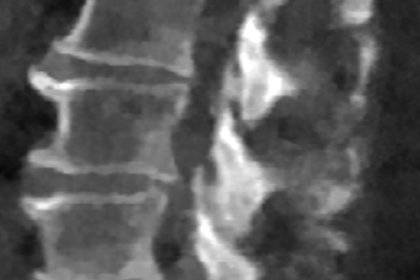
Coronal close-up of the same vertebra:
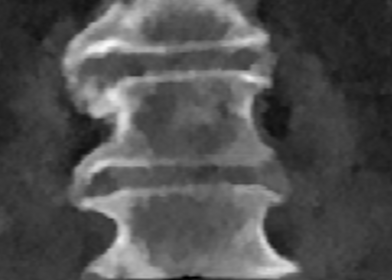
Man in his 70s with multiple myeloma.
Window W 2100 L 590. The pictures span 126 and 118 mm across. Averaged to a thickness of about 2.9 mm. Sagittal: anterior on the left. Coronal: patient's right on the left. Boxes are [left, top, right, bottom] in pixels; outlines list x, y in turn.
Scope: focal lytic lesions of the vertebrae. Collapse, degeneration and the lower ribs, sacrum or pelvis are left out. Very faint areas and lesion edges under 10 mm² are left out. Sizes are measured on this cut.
Spine CT, one level in sagittal and coronal reformats, 40 keV virtual monoenergetic image; low-dose technique without contrast.
Lumbar spine.
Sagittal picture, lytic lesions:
- Lytic lesion, 7 x 4 mm, at [120, 100, 141, 113].
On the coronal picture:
- Lytic lesion, 14 x 8 mm, at [134, 92, 175, 117].
- Lytic lesion, 5 x 4 mm, at [215, 101, 229, 117].